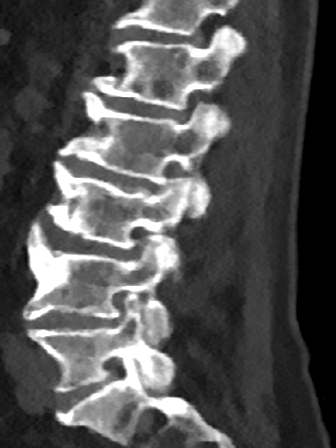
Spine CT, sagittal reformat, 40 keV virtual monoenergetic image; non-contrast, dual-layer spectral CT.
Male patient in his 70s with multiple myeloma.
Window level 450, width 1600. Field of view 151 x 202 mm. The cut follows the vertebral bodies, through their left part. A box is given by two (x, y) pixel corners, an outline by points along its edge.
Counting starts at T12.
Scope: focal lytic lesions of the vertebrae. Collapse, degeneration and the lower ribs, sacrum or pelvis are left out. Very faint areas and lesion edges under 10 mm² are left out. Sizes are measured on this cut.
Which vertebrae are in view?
Levels shown: T12 to L5.
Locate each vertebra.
T12: (114, 0)-(244, 49); L1: (94, 26)-(235, 124); L2: (60, 92)-(223, 215); L3: (49, 162)-(191, 248); L4: (23, 225)-(176, 343); L5: (28, 295)-(174, 391)
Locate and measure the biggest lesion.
Focal lytic lesion, 10 mm, at (152, 76)-(173, 96).
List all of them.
Focal lytic lesion, 5 mm, at (132, 84)-(142, 92).
Focal lytic lesion, 10 mm, at (152, 76)-(173, 96).